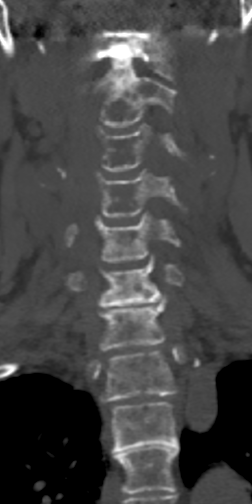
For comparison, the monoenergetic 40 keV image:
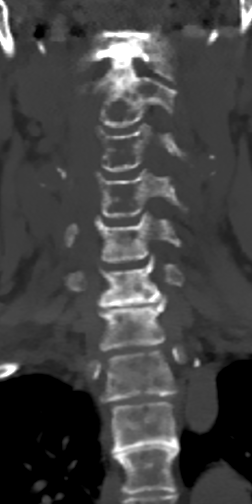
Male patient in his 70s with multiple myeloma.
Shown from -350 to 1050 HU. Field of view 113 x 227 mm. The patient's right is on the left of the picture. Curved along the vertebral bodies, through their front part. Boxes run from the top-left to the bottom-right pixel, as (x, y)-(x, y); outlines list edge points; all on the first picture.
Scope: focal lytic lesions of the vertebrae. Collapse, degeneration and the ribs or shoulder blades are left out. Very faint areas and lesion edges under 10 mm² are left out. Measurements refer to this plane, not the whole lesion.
First image: coronal CT reformat of the spine, conventional reconstruction; non-contrast, dual-layer spectral CT.
The image shows C1 to T4.
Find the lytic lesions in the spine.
11 mm lytic lesion, in 2 parts (size of the first), outline (118, 99) (122, 99) (128, 105) (126, 116) (121, 120) (112, 120) (107, 112) (107, 107) and (140, 83)-(156, 95). Lytic lesion, 19 mm, outline (134, 136) (139, 137) (132, 146) (135, 154) (134, 162) (127, 162) (117, 166) (113, 166) (109, 161) (106, 162) (110, 152) (116, 150) (114, 147) (109, 146) (107, 143) (108, 140) (128, 139). 18 mm lytic lesion, outline (122, 184) (138, 184) (133, 197) (136, 199) (139, 206) (130, 211) (109, 212) (107, 206) (118, 201) (116, 196) (110, 195) (112, 190) (110, 188) (112, 185). 4 mm lytic lesion, at (129, 231)-(137, 237). 6 mm lytic lesion, at (127, 325)-(136, 336). Lytic lesion, 6 mm, at (129, 411)-(141, 420). Lytic lesion, 9 mm, at (144, 419)-(158, 436). Lytic lesion, 8 mm, at (143, 471)-(158, 484).
Total: eight lytic lesions.